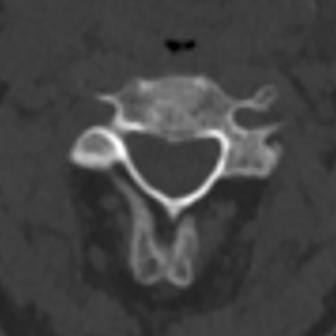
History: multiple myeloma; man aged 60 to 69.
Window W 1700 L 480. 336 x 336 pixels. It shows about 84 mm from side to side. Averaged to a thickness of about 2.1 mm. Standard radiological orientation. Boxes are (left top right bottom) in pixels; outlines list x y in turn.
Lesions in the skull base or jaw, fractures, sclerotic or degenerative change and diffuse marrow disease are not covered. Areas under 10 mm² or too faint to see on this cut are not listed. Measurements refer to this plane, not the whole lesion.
Transverse CT image centered on the spine, conventional reconstruction; low-dose technique without contrast.
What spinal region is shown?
The slice lies in the cervical spine.
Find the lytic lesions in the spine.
No lytic lesion was outlined on this cut.